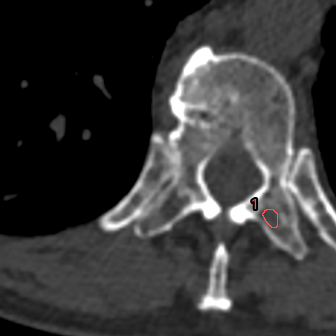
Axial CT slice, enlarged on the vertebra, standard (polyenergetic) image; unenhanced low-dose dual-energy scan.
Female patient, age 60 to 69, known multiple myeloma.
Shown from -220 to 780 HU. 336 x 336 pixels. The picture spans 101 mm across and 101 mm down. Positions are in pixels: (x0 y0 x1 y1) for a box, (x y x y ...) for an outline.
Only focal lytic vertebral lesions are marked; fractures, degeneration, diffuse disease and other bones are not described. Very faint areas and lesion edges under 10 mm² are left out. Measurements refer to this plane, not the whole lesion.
Thoracic spine.
The vertebra's cross-section is at (134 47 305 258).
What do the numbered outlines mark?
1. 6 by 4 mm lytic lesion, at (263 210 276 226).